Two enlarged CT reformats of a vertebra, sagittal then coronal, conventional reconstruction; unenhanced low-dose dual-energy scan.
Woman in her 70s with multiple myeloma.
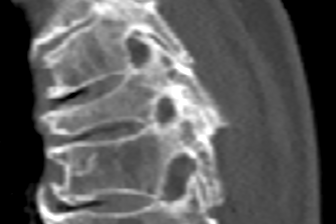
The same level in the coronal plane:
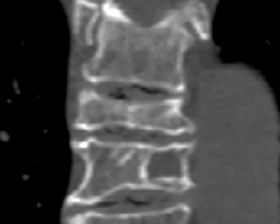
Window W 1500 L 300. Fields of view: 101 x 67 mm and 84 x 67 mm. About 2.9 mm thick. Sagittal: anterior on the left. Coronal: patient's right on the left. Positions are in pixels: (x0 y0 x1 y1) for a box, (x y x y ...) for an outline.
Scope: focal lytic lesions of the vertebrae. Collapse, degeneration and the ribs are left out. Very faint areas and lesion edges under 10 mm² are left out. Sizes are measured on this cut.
The pictures show the thoracic spine.
The pictures are centered on T6. Also in view: T4, T5, T7 and T8.
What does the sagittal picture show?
[{"label": "focal lytic lesion", "size": "4 mm", "location": "(66 73 78 85)"},
{"label": "focal lytic lesion", "size": "15 mm", "location": "(96 143 140 179)"},
{"label": "focal lytic lesion", "size": "partly shown", "location": "(118 217 142 223)"}]
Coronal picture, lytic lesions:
[{"label": "focal lytic lesion", "size": "7 mm", "location": "(133 50 146 71)"},
{"label": "focal lytic lesion", "size": "12 mm", "location": "(148 150 182 178)"}]
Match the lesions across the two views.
Sagittal (96 143 140 179) matches coronal (148 150 182 178); AP 13 mm, transverse 10 mm, craniocaudal 11 mm.